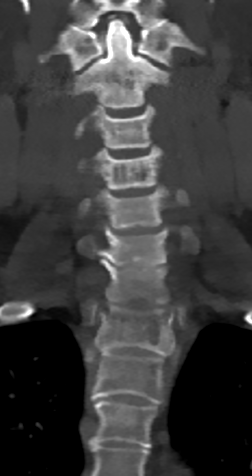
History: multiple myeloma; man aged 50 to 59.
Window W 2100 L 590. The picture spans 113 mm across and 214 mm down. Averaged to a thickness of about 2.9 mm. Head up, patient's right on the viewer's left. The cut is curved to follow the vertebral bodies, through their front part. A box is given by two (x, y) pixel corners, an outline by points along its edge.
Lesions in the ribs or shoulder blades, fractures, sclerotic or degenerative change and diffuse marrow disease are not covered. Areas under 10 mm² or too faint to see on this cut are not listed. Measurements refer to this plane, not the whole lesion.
Coronal CT reformat of the spine, virtual monoenergetic reconstruction at 40 keV; low-dose, no contrast.
The image shows C1 to T4.
Findings:
- Lytic lesion, 5 x 4 mm, at (125, 81)-(134, 91).
- Lytic lesion, 6 x 3 mm, at (112, 167)-(118, 179).
- Lytic lesion, 7 x 4 mm, at (132, 170)-(146, 179).